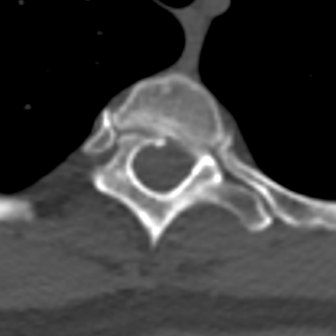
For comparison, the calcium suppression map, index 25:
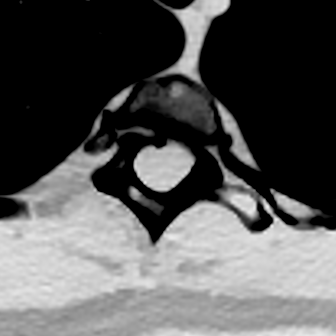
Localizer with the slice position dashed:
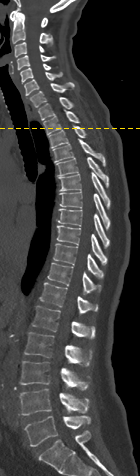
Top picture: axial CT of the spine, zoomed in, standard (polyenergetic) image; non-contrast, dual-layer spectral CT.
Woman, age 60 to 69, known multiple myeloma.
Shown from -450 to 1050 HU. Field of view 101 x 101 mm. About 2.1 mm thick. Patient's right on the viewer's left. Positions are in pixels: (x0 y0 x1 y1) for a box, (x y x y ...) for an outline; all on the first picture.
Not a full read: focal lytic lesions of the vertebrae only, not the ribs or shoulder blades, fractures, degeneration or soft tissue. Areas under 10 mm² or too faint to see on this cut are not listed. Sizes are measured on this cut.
The slice cuts parts of T2 and T3.
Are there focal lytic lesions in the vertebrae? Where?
No lytic lesion is recorded on this cut.